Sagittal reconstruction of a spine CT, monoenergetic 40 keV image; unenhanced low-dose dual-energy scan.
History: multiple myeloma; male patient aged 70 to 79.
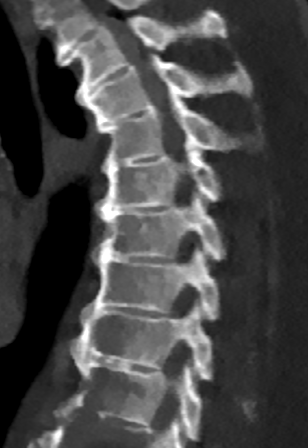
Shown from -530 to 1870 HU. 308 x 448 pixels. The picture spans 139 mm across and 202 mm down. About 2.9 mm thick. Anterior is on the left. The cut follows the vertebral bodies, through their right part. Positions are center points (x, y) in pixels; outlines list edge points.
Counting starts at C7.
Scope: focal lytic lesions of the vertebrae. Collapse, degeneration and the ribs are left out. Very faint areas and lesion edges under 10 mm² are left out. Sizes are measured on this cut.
Vertebrae in view: C7 to T10.
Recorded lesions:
Focal lytic lesion, 10 x 8 mm, at center (126, 175).
Focal lytic lesion, 8 x 6 mm, at center (120, 243).
Focal lytic lesion, 19 x 14 mm, at center (109, 335).
Focal lytic lesion, 19 x 11 mm, at center (96, 387).
Focal lytic lesion, partly visible, outline (73, 422) (93, 422) (122, 428) (133, 434) (141, 434) (146, 444) (145, 447) (60, 447) (64, 441) (66, 427).